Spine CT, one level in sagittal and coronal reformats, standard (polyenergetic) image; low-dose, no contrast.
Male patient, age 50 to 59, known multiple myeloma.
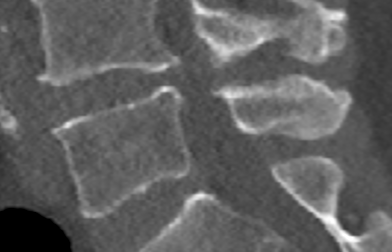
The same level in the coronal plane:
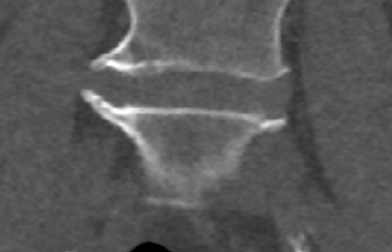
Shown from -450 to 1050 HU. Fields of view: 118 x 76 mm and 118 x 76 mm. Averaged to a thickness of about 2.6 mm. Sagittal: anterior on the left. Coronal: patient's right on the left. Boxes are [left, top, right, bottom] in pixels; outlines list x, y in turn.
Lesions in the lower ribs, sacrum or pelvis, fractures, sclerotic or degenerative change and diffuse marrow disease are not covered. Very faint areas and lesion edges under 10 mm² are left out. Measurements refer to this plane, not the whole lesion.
Region: lumbar spine.
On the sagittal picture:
11 x 7 mm osteolytic lesion, at [72, 135, 94, 169].
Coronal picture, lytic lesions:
Partly visible osteolytic lesion, at [248, 0, 262, 11]. Osteolytic lesion, 16 x 11 mm, at [163, 119, 203, 165].
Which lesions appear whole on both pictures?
Sagittal [72, 135, 94, 169] matches coronal [163, 119, 203, 165]; AP 7 mm, transverse 12 mm, craniocaudal 14 mm.